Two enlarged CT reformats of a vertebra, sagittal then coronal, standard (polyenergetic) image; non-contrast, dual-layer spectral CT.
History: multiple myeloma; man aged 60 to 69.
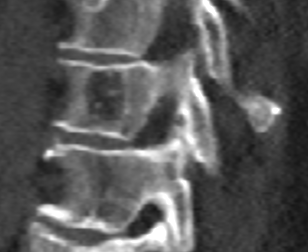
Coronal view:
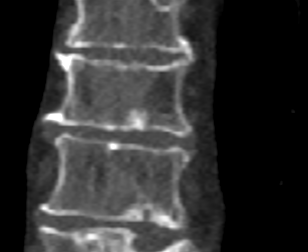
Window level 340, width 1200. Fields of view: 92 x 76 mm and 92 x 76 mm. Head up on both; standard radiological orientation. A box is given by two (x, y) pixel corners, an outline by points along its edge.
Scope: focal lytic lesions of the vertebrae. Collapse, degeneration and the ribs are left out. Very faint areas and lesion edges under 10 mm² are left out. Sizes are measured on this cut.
Thoracic spine.
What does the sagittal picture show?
15 x 9 mm focal osteolytic lesion, at (89, 72)-(120, 119). 10 x 6 mm focal osteolytic lesion, at (88, 162)-(111, 195).
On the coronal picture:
Focal osteolytic lesion, 12 x 4 mm, at (78, 66)-(93, 106). Focal osteolytic lesion, 14 x 9 mm, at (143, 72)-(175, 113). Focal osteolytic lesion, 7 x 3 mm, at (94, 165)-(103, 189). Focal osteolytic lesion, 7 x 4 mm, at (155, 166)-(171, 184).
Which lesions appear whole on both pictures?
The lesion at (89, 72)-(120, 119) (sagittal) is the one at (143, 72)-(175, 113) (coronal).
Sagittal (88, 162)-(111, 195) matches coronal (155, 166)-(171, 184).